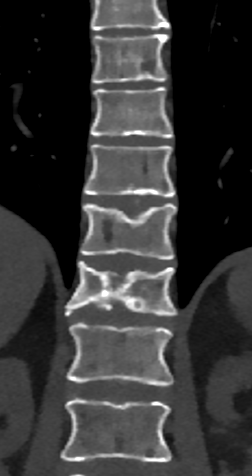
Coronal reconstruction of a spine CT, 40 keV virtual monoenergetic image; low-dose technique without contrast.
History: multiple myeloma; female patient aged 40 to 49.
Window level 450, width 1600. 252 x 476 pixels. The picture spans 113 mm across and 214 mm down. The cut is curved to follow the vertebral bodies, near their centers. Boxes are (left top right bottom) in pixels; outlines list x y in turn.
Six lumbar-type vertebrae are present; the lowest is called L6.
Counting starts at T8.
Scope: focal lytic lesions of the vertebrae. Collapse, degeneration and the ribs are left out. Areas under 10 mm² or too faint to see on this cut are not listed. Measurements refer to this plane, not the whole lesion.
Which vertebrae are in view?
Levels shown: T8 to L3.
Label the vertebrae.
T8: (91 0 168 29)
T9: (91 35 167 83)
T10: (91 88 172 136)
T11: (84 144 175 196)
T12: (80 204 176 258)
L1: (65 262 175 315)
L2: (67 324 172 384)
L3: (61 399 170 461)
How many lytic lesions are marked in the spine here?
Three lytic lesions.
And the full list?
- Lytic lesion, 13 x 7 mm, at (141 45 155 73).
- Lytic lesion, 12 x 5 mm, at (102 218 113 244).
- Lytic lesion, 7 x 4 mm, at (115 437 124 451).